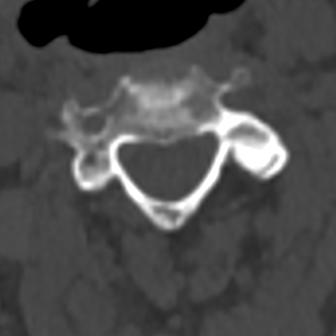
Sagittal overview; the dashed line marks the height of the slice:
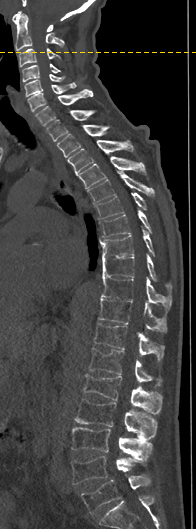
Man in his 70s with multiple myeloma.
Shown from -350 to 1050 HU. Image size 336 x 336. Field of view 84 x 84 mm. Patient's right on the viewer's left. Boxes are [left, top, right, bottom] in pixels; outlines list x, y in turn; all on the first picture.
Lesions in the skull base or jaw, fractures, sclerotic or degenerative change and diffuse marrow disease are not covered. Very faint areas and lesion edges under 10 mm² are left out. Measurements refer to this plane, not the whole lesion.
First image: axial CT slice, enlarged on the vertebra, conventional image; non-contrast, dual-layer spectral CT.
Levels in the slice: C2 and C3.
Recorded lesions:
0.9 x 0.5 cm osteolytic lesion, outline [123, 90, 134, 97, 130, 101, 132, 109, 118, 115, 103, 114, 103, 109, 116, 100]. Osteolytic lesion, 0.7 x 0.3 cm, at [184, 96, 210, 109].
In all, two osteolytic lesions on this image. The largest measures 0.9 x 0.5 cm.